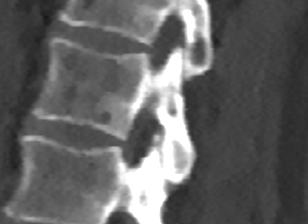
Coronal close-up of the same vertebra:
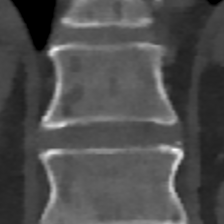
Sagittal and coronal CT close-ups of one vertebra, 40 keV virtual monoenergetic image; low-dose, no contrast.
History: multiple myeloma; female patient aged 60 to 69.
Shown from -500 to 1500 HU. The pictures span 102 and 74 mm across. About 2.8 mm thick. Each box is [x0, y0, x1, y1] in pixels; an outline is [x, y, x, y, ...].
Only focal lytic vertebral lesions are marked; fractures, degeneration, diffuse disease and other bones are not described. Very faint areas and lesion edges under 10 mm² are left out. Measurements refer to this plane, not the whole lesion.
Region: thoracic and lumbar spine.
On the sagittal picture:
[{"label": "focal osteolytic lesion", "size": "0.6 x 0.4 cm", "location": "[65, 85, 76, 102]"},
{"label": "focal osteolytic lesion", "size": "0.6 x 0.3 cm", "location": "[94, 113, 110, 123]"},
{"label": "focal osteolytic lesion", "size": "0.8 x 0.6 cm", "location": "[100, 72, 120, 91]"}]
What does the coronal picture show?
[{"label": "focal osteolytic lesion", "size": "0.5 x 0.3 cm", "location": "[112, 1, 120, 14]"},
{"label": "focal osteolytic lesion", "size": "1.1 x 0.6 cm", "location": "[62, 87, 83, 115]"}]
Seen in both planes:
The lesion at [65, 85, 76, 102] (sagittal) is the one at [62, 87, 83, 115] (coronal): 4 mm front to back, 7 mm side to side, 9 mm tall.